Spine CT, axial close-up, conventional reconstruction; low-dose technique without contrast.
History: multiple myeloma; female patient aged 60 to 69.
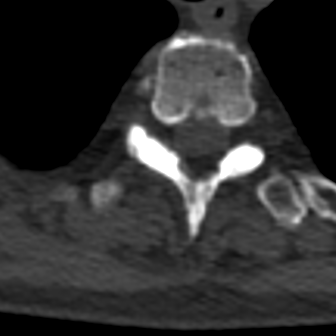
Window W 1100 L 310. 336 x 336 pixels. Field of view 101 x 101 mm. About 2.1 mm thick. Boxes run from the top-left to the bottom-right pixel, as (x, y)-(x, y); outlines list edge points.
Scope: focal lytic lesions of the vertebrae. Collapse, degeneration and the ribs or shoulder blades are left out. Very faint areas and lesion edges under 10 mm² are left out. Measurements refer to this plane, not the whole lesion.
The slice lies in the thoracic spine.
The slice cuts parts of T2 and T3.
T2 lies at (130, 36)-(260, 234).
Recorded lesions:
No focal lytic lesion is marked on this image.